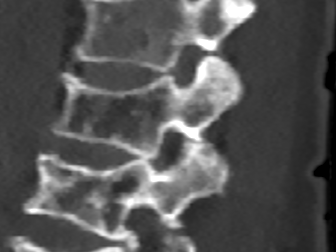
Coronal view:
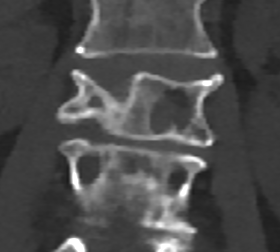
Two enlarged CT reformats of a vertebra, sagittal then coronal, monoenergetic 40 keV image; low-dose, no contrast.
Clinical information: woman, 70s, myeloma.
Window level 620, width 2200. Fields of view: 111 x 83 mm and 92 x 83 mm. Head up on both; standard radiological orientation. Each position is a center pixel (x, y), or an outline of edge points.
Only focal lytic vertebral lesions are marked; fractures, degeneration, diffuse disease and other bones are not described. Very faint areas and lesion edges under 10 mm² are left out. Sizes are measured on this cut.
The pictures show the thoracic and lumbar spine.
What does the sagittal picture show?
| Finding | Size | Location |
|---|---|---|
| lytic lesion | 0.6 x 0.4 cm | center (117, 19) |
| lytic lesion | 3.4 x 1.6 cm | outline (155, 89) (165, 90) (156, 96) (162, 101) (162, 120) (149, 129) (150, 115) (132, 110) (130, 112) (134, 116) (141, 115) (136, 140) (118, 133) (97, 136) (92, 130) (98, 119) (95, 115) (88, 115) (83, 120) (81, 130) (69, 129) (74, 103) (80, 95) (85, 95) (88, 100) (98, 96) (101, 104) (105, 105) (111, 98) (122, 100) (127, 95) (146, 101) |
| lytic lesion | 1.9 x 0.8 cm | in 2 parts (size of the first), outline (124, 174) (135, 178) (136, 187) (133, 191) (124, 193) (115, 199) (121, 205) (121, 210) (118, 213) (118, 221) (111, 229) (102, 215) (107, 210) (110, 186) (120, 181) and outline (91, 178) (98, 179) (100, 183) (82, 198) (83, 202) (90, 206) (83, 205) (74, 210) (62, 209) (54, 195) (67, 190) (77, 182) (85, 182) |
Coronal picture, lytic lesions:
| Label | Size on this cut | Position |
|---|---|---|
| lytic lesion | 0.6 x 0.3 cm | center (120, 37) |
| lytic lesion | partly shown | center (127, 8) |
| lytic lesion | 0.5 x 0.3 cm | center (94, 102) |
| lytic lesion | 1.8 x 1.4 cm | center (171, 110) |
| lytic lesion | 1.1 x 0.8 cm | center (88, 170) |
| lytic lesion | 0.8 x 0.5 cm | in 2 parts (size of the first), center (177, 177) and center (135, 163) |
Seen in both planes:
Sagittal center (117, 114) matches coronal center (171, 110).